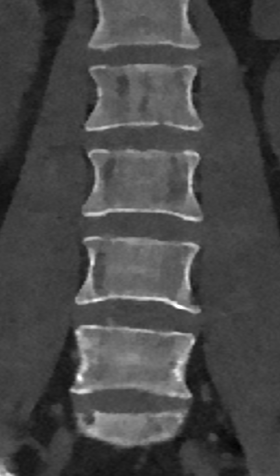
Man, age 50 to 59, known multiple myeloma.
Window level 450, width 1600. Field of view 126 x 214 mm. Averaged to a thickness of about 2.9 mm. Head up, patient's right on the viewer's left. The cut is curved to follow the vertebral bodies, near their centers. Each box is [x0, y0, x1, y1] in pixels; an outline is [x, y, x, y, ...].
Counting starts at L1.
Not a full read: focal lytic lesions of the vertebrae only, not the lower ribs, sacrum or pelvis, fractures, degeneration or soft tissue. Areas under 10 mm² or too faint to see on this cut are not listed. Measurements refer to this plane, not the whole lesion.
Spine CT, coronal reformat, virtual monoenergetic reconstruction at 40 keV; low-dose technique without contrast.
Levels shown: L1 to L5.
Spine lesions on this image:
- 9 mm focal osteolytic lesion, at [116, 75, 129, 94].
- 11 mm focal osteolytic lesion, at [102, 159, 115, 181].
- 12 mm focal osteolytic lesion, at [166, 180, 186, 202].
- 18 mm focal osteolytic lesion, at [93, 252, 105, 292].
- 6 mm focal osteolytic lesion, at [190, 292, 196, 304].